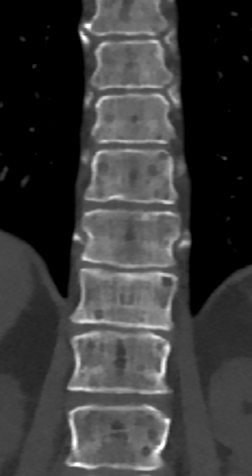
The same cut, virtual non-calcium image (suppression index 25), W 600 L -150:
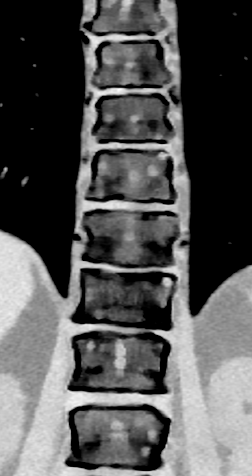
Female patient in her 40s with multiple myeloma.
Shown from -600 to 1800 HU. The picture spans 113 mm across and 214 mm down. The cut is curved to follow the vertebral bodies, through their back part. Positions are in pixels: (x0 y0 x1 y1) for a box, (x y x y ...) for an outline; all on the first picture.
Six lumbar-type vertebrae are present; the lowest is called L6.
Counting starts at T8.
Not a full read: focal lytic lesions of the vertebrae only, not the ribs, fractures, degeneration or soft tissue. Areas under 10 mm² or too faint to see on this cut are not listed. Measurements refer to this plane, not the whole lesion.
Top picture: coronal reconstruction of a spine CT, 40 keV virtual monoenergetic image; unenhanced low-dose dual-energy scan.
The image shows T8 to L3.
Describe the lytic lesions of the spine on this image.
[{"label": "lytic lesion", "size": "partly visible", "location": "(119 0 134 20)"},
{"label": "lytic lesion", "size": "4 x 4 mm", "location": "(105 115 113 123)"},
{"label": "lytic lesion", "size": "8 x 4 mm", "location": "(129 168 138 184)"},
{"label": "lytic lesion", "size": "5 x 4 mm", "location": "(148 166 157 175)"},
{"label": "lytic lesion", "size": "5 x 3 mm", "location": "(158 152 168 159)"},
{"label": "lytic lesion", "size": "4 x 3 mm", "location": "(96 310 102 318)"},
{"label": "lytic lesion", "size": "5 x 4 mm", "location": "(163 277 171 286)"},
{"label": "lytic lesion", "size": "16 x 5 mm", "location": "(114 340 125 375)"},
{"label": "lytic lesion", "size": "7 x 4 mm", "location": "seen as 2 separate areas, of which the first was measured, (109 420 123 429) and (111 432 127 440)"}]